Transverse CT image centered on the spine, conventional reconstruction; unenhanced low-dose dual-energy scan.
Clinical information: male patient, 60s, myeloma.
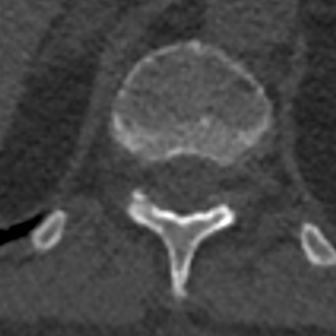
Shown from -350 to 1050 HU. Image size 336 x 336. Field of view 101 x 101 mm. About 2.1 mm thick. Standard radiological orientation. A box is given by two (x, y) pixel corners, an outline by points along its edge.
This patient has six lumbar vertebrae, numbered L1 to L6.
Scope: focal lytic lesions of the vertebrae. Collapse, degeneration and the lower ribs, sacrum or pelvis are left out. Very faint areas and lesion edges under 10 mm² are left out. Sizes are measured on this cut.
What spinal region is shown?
Region: thoracic and lumbar spine.
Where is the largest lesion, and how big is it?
Focal osteolytic lesion, 0.6 x 0.4 cm, at (235, 78)-(253, 92).